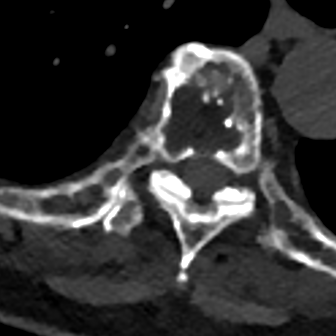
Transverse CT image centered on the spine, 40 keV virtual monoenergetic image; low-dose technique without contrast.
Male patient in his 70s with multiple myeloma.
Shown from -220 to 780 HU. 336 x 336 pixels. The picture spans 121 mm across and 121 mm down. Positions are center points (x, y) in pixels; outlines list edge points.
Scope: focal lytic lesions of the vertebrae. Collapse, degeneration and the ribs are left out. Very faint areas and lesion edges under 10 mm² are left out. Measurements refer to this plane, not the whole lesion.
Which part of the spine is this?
Region: thoracic spine.
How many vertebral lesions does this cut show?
One focal osteolytic lesion.
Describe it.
38 x 27 mm focal osteolytic lesion, in 2 parts (size of the first), outline (235, 73) (241, 77) (243, 88) (233, 95) (233, 110) (223, 123) (234, 127) (241, 134) (241, 141) (232, 150) (196, 150) (189, 145) (168, 152) (163, 128) (171, 117) (174, 93) (182, 86) (194, 84) (200, 88) (204, 102) (215, 97) (221, 105) (220, 96) (234, 81) and center (214, 68).